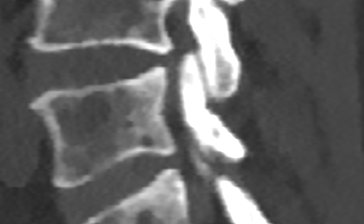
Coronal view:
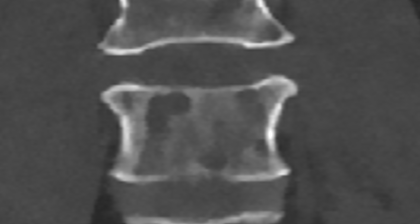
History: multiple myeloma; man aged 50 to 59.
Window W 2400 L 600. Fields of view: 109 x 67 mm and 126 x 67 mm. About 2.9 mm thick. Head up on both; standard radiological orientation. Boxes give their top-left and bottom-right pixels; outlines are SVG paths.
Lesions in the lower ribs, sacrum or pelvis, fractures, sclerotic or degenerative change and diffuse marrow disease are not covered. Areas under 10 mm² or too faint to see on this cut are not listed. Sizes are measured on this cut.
Spine CT, one level in sagittal and coronal reformats, monoenergetic 40 keV image; low-dose, no contrast.
Region: lumbar spine.
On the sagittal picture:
- Partly shown osteolytic lesion, at x1=48 y1=0 x2=143 y2=35.
- 2.7 x 1.7 cm osteolytic lesion, outline M94 91H102L109 96L110 123L115 126L108 141L113 145V152L109 156L102 155L77 176L75 165L64 158L85 157L87 150L83 146H71L60 131L56 105L80 101Z.
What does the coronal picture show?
- Partly shown osteolytic lesion, at x1=126 y1=0 x2=240 y2=28.
- 0.5 x 0.4 cm osteolytic lesion, at x1=265 y1=25 x2=280 y2=40.
- 2.8 x 1.2 cm osteolytic lesion, in 2 parts (size of the first), outline M172 91H180L188 98V111L171 115L166 123L169 133L160 143L163 165L154 167L147 174H137L136 168L145 145V113L148 101L156 95H165Z and x1=123 y1=92 x2=131 y2=108.
- 2.1 x 1.4 cm osteolytic lesion, in 2 parts (size of the first), outline M217 123L231 139H238L244 135L262 140L268 154L260 156L253 143L243 148L240 155L242 161L238 168L230 164L219 170L206 168L198 158L200 150L214 144Z and x1=236 y1=89 x2=264 y2=127.